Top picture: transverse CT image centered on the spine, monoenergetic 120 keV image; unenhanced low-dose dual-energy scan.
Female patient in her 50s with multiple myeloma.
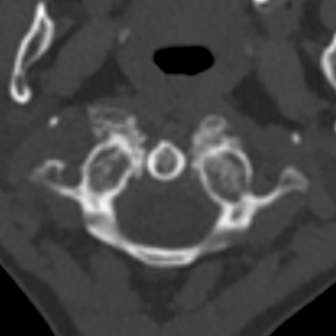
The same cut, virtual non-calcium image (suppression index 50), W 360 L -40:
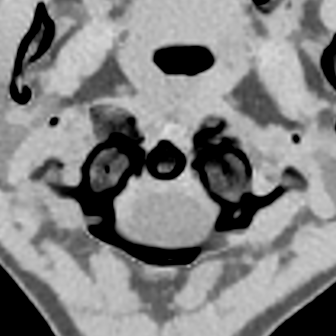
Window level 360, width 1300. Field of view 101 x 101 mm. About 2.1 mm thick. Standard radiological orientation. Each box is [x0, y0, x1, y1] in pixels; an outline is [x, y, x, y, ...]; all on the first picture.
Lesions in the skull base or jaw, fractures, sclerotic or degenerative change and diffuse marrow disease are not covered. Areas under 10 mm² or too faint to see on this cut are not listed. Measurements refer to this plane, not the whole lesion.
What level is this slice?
Levels in the slice: C1 and C2.
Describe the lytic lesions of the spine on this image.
No lytic lesion was outlined on this cut.